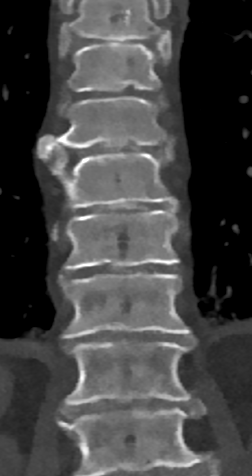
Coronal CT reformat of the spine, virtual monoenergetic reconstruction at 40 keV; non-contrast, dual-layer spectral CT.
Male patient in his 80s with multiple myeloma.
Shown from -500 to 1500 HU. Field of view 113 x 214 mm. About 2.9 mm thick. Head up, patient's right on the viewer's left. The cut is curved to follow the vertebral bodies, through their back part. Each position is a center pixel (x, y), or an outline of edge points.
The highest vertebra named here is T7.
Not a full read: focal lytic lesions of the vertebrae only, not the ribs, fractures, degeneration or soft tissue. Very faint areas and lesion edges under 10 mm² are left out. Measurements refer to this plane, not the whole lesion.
The image shows T7 to L2.
Spine lesions on this image:
No lytic lesion is recorded on this cut.